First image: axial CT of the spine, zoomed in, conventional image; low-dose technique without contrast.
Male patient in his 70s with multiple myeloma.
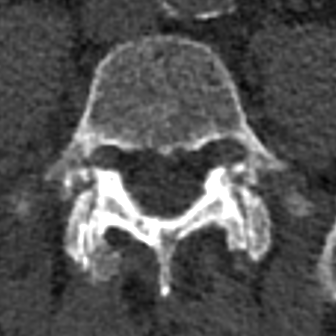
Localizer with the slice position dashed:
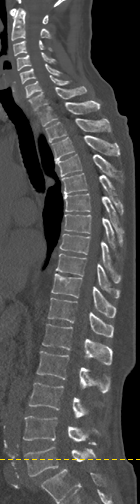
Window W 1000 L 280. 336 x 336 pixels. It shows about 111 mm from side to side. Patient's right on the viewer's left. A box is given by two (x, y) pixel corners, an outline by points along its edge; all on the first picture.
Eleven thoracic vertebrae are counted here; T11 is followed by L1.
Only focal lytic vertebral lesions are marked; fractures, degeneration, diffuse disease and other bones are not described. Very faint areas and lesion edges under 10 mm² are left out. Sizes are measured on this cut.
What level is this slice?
The slice passes through L5.
Vertebra: (46, 35)-(284, 295).
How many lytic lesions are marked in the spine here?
Three osteolytic lesions.
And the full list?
8 x 4 mm osteolytic lesion, at (155, 42)-(177, 58).
10 x 8 mm osteolytic lesion, outline (185, 103) (194, 107) (195, 113) (201, 117) (201, 122) (188, 132) (177, 121) (170, 119) (170, 116) (180, 112) (182, 104).
5 x 3 mm osteolytic lesion, at (217, 118)-(232, 126).